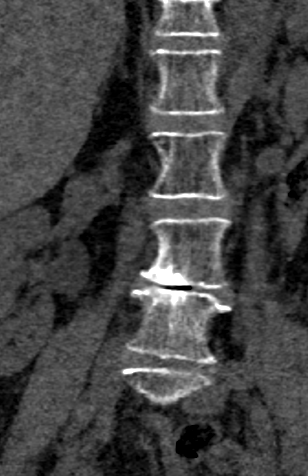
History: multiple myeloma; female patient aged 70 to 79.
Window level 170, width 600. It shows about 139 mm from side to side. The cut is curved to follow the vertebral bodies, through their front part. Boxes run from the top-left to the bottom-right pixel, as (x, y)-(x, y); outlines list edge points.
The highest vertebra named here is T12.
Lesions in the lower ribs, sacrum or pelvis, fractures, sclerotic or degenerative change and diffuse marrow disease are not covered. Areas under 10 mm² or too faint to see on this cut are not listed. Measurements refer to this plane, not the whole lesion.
Coronal reconstruction of a spine CT, standard (polyenergetic) image; non-contrast, dual-layer spectral CT.
Vertebrae in view: T12 to L5.
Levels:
T12: (156, 0)-(219, 35)
L1: (151, 50)-(221, 114)
L2: (151, 131)-(225, 198)
L3: (142, 218)-(229, 287)
L4: (127, 288)-(228, 363)
L5: (123, 368)-(207, 400)
Recorded lesions:
Focal lytic lesion, 6 x 3 mm, at (176, 144)-(183, 156).
Focal lytic lesion, 6 x 5 mm, at (187, 230)-(199, 240).